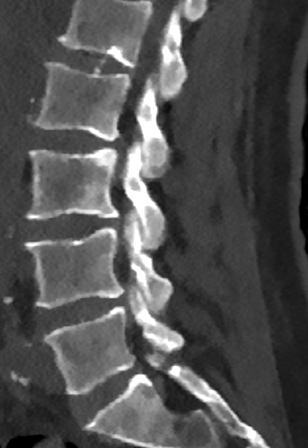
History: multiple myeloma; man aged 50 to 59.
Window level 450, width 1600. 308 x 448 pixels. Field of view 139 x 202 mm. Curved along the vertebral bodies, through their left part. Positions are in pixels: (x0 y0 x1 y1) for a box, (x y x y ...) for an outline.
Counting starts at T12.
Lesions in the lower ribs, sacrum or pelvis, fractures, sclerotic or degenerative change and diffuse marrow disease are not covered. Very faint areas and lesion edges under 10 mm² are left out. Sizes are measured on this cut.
Spine CT, sagittal reformat, monoenergetic 40 keV image; low-dose technique without contrast.
Vertebrae in view: T12 to L5.
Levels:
T12: (184 0 206 19)
L1: (59 0 187 98)
L2: (35 63 167 177)
L3: (27 142 165 249)
L4: (25 214 171 312)
L5: (44 288 183 393)
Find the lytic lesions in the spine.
No focal lytic lesion is marked on this image.